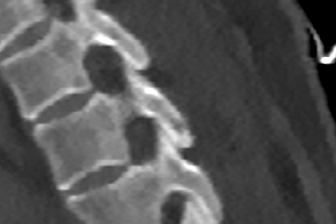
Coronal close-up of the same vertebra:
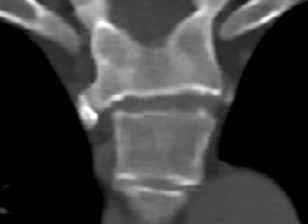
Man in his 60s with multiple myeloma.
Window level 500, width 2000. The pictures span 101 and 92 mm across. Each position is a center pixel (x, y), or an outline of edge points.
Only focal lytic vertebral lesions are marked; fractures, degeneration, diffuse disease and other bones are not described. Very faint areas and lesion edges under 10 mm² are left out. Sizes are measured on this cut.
Two enlarged CT reformats of a vertebra, sagittal then coronal, monoenergetic 40 keV image; unenhanced low-dose dual-energy scan.
Region: thoracic spine.
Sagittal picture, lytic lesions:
No lytic lesion is recorded on this cut.
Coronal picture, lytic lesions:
No lytic lesion is recorded on this cut.